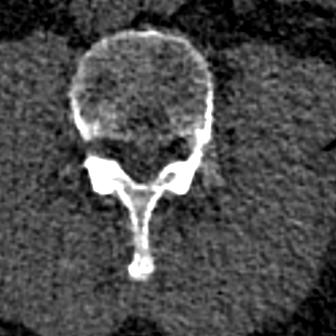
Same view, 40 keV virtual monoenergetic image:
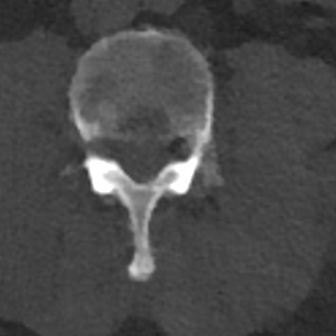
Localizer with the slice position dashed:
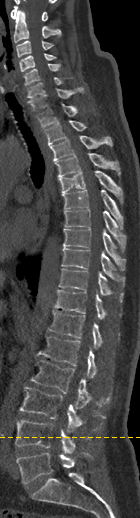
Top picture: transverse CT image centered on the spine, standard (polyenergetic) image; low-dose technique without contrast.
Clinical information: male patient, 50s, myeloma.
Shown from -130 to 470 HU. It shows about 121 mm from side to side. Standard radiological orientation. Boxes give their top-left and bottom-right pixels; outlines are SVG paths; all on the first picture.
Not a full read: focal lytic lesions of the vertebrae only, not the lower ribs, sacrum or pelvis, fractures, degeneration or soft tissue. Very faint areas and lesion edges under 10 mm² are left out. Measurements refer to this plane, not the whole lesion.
The slice passes through L4.
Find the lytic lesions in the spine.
No lytic lesion was outlined on this cut.